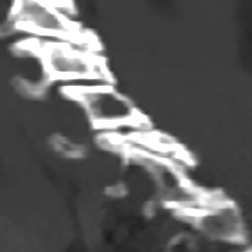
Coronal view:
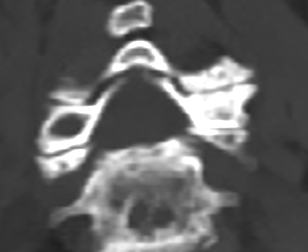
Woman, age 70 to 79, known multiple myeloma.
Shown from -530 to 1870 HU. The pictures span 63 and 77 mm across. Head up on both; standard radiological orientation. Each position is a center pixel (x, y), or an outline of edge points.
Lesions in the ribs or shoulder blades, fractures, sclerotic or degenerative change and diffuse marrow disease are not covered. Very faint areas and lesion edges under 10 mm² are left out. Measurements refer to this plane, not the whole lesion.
Sagittal and coronal CT close-ups of one vertebra, 40 keV virtual monoenergetic image; non-contrast, dual-layer spectral CT.
Region: cervical and thoracic spine.
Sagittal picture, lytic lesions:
Focal osteolytic lesion, 6 by 4 mm, at center (112, 106).
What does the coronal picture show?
- Focal osteolytic lesion, 5 by 4 mm, at center (68, 125).
- Focal osteolytic lesion, 12 by 9 mm, seen as 2 separate areas, of which the first was measured, center (151, 218) and outline (118, 183) (136, 184) (120, 206) (113, 210) (109, 207) (109, 196).
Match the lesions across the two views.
Sagittal center (112, 106) matches coronal center (68, 125).